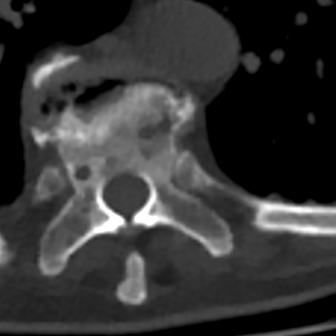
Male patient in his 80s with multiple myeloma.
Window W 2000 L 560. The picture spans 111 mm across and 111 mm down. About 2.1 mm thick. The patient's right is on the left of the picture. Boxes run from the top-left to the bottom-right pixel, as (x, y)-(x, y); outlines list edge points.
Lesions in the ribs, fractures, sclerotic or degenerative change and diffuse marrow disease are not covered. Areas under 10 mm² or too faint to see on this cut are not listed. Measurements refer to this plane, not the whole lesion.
Spine CT, axial close-up, monoenergetic 40 keV image; low-dose technique without contrast.
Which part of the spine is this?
The slice lies in the thoracic spine.
Vertebra: (34, 83)-(232, 273).
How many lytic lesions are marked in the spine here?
Two focal lytic lesions.
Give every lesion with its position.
- 5 by 4 mm focal lytic lesion, at (76, 166)-(90, 179).
- 12 by 5 mm focal lytic lesion, outline (165, 116) (170, 121) (168, 132) (157, 132) (150, 138) (138, 136) (138, 131) (142, 127) (153, 127).